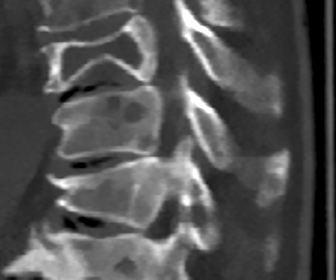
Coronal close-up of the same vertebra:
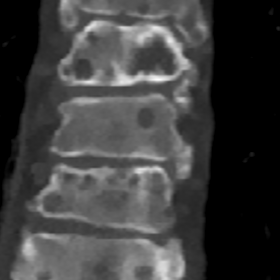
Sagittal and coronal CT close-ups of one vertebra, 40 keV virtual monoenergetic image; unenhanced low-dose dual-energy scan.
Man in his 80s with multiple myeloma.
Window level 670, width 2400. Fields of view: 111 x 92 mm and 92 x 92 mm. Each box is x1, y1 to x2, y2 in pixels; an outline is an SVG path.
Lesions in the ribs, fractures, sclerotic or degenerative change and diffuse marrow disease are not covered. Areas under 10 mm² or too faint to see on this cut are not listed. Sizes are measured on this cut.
The pictures show the thoracic spine.
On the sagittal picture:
5 mm osteolytic lesion, at x1=79 y1=3 x2=89 y2=17.
26 mm osteolytic lesion, outline M121 35H126L136 45L139 54V63L136 66L104 52L90 58L68 77H64V54L68 48L97 46L113 41Z.
5 mm osteolytic lesion, at x1=108 y1=95 x2=119 y2=110.
8 mm osteolytic lesion, at x1=124 y1=102 x2=145 y2=121.
5 mm osteolytic lesion, at x1=140 y1=136 x2=153 y2=148.
7 mm osteolytic lesion, at x1=114 y1=257 x2=134 y2=275.
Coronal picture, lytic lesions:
7 mm osteolytic lesion, at x1=73 y1=59 x2=92 y2=78.
15 mm osteolytic lesion, at x1=129 y1=41 x2=172 y2=73.
7 mm osteolytic lesion, at x1=138 y1=108 x2=154 y2=127.
Partly shown osteolytic lesion, at x1=138 y1=267 x2=151 y2=279.
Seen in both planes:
Sagittal x1=64 y1=35 x2=139 y2=77 matches coronal x1=129 y1=41 x2=172 y2=73; AP 25 mm, transverse 14 mm, craniocaudal 14 mm.
Sagittal x1=124 y1=102 x2=145 y2=121 matches coronal x1=138 y1=108 x2=154 y2=127; AP 7 mm, transverse 5 mm, craniocaudal 6 mm.